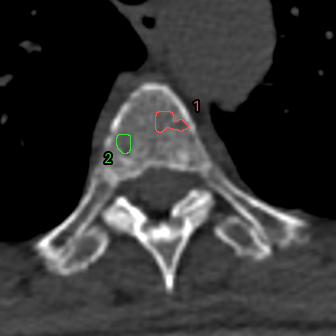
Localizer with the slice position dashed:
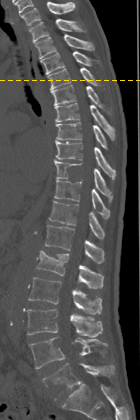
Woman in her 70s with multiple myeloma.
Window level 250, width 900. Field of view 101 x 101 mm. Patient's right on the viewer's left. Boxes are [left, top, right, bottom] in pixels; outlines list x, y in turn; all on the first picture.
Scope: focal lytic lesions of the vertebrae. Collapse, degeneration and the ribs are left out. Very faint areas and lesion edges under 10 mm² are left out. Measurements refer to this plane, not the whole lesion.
First image: spine CT, axial close-up, conventional reconstruction; low-dose technique without contrast.
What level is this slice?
The slice cuts parts of T4 and T5.
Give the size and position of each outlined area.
1. 10 mm focal osteolytic lesion, at [156, 112, 187, 131].
2. 6 mm focal osteolytic lesion, at [117, 135, 129, 152].